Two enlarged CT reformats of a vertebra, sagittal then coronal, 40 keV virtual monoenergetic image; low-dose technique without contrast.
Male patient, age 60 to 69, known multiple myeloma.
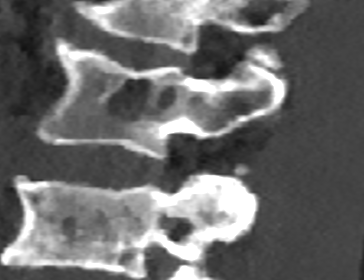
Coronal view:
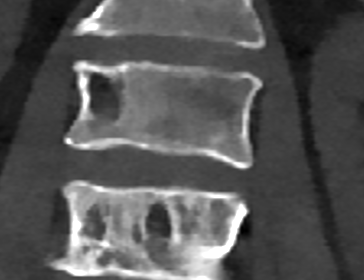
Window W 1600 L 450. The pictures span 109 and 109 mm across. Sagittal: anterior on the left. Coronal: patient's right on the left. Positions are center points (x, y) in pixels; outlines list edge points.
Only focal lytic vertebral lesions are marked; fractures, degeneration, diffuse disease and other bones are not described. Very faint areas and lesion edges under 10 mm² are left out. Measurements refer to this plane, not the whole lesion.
Region: lumbar spine.
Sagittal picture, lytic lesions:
- Partly shown osteolytic lesion, at center (262, 12).
- 21 mm osteolytic lesion, at center (142, 99).
- 8 mm osteolytic lesion, at center (176, 229).
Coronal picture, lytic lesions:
- 16 mm osteolytic lesion, at center (105, 95).
- 10 mm osteolytic lesion, at center (94, 223).
- 6 mm osteolytic lesion, at center (109, 258).
- 20 mm osteolytic lesion, outline (154, 204) (161, 205) (170, 219) (167, 256) (173, 261) (171, 269) (154, 262) (149, 257) (145, 243) (137, 241) (132, 233) (137, 229) (143, 240) (151, 236) (145, 220).
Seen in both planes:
Sagittal center (142, 99) matches coronal center (105, 95); AP 20 mm, transverse 9 mm, craniocaudal 14 mm.